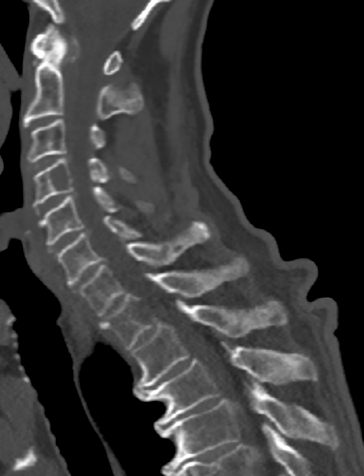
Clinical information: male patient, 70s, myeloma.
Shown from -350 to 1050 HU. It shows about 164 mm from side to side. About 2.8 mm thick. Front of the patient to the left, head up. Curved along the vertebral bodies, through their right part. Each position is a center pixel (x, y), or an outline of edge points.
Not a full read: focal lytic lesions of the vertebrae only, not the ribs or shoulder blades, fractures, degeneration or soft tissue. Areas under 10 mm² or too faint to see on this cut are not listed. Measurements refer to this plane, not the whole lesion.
Spine CT, sagittal reformat, conventional image; unenhanced low-dose dual-energy scan.
Vertebrae in view: C1 to T5.
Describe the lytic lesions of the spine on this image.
Osteolytic lesion, 5 x 3 mm, at center (42, 135).
Osteolytic lesion, 8 x 3 mm, at center (58, 138).
Osteolytic lesion, 11 x 8 mm, at center (59, 177); attenuation near 70 HU.